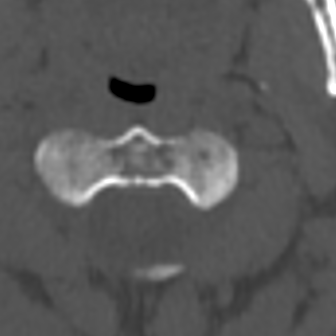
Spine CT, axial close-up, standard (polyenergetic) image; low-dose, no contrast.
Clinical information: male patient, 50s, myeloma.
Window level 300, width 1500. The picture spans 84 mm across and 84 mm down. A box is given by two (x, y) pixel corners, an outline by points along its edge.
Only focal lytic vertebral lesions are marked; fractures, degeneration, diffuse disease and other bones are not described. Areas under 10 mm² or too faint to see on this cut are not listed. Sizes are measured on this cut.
This is C2.
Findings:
Lytic lesion, 8 x 4 mm, seen as 2 separate areas, of which the first was measured, outline (115, 148) (125, 148) (129, 152) (127, 161) (137, 169) (133, 174) (124, 172) (123, 157) (113, 157) and (145, 148)-(174, 166).
In all, one lytic lesion on this image.